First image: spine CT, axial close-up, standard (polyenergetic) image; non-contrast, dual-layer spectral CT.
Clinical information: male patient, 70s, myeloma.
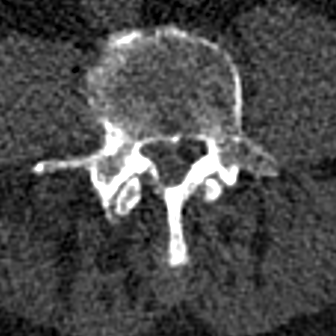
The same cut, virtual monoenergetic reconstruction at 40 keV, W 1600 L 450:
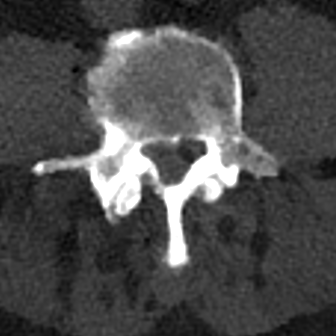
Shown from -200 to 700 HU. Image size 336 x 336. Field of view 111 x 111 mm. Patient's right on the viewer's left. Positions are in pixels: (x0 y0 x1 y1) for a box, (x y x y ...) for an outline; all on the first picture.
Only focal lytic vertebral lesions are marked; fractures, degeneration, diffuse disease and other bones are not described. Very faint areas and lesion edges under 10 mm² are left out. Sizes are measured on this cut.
Lumbar spine.
Vertebra: (34 28 276 264).
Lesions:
No lytic lesion is recorded on this cut.